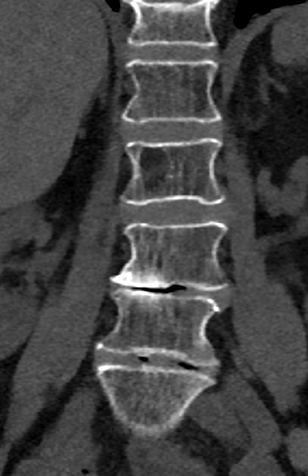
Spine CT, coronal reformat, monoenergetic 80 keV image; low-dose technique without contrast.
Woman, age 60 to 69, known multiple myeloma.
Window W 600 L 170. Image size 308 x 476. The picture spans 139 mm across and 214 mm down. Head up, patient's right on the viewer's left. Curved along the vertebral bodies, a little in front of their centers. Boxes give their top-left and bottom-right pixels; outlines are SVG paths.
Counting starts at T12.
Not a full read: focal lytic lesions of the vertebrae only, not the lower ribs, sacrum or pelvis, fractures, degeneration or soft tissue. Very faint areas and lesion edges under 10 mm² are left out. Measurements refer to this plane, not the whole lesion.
Levels shown: T12 to L5.
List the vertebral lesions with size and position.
Osteolytic lesion, 18 x 11 mm, outline M201 72H204V78L206 80V104L201 112H197L194 109L196 106V95L190 88H184L182 84L190 83L199 78Z. Osteolytic lesion, 20 x 16 mm, outline M144 147L159 148L165 153L169 160H176V164H168L163 168L167 173L163 176V180L154 186L152 190H148L145 187L142 178L143 173L140 165V157Z. 9 x 4 mm osteolytic lesion, seen as 2 separate areas, of which the first was measured, x1=184 y1=185 x2=203 y2=194 and x1=184 y1=165 x2=189 y2=178. Osteolytic lesion, 7 x 4 mm, at x1=163 y1=332 x2=176 y2=340. Osteolytic lesion, 7 x 6 mm, at x1=116 y1=385 x2=129 y2=400. Osteolytic lesion, 7 x 5 mm, at x1=145 y1=412 x2=159 y2=423.
In all, six osteolytic lesions on this image.